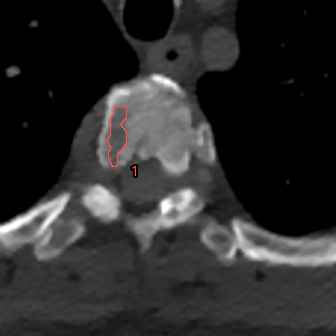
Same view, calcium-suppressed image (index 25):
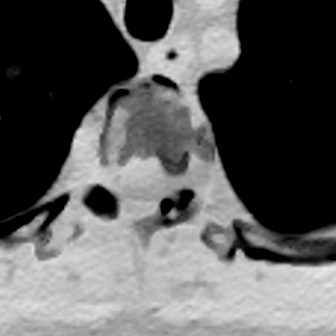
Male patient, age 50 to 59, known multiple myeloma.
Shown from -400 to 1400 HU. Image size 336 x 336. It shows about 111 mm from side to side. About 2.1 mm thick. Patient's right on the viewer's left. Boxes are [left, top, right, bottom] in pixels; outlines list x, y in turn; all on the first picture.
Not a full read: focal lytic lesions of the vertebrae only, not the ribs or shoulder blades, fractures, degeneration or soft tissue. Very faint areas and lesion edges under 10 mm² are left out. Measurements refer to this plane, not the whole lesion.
First image: spine CT, axial close-up, virtual monoenergetic reconstruction at 40 keV; unenhanced low-dose dual-energy scan.
The slice lies in the thoracic spine.
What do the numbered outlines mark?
1. Lytic lesion, 20 mm, at [108, 107, 125, 165].